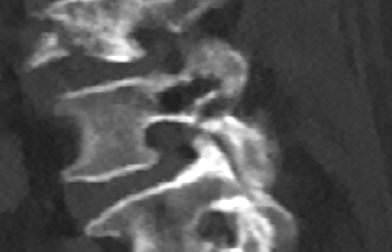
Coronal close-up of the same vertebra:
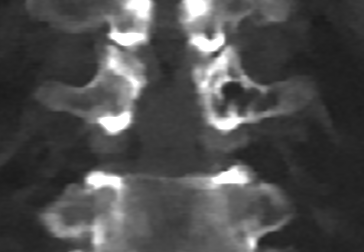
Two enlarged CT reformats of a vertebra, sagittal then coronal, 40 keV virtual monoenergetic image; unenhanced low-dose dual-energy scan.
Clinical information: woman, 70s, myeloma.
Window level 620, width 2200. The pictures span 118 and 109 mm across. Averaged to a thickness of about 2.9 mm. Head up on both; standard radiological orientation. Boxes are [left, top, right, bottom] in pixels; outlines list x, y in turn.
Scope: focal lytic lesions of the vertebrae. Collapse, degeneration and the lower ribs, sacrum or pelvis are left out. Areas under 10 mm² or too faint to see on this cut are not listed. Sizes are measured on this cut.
The pictures show the lumbar spine.
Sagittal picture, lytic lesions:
Lytic lesion, partly visible, at [169, 0, 193, 17]. 17 x 7 mm lytic lesion, outline [200, 78, 210, 81, 213, 86, 176, 111, 166, 111, 160, 106, 159, 101, 163, 94, 178, 85]. Lytic lesion, 9 x 4 mm, at [152, 200, 167, 230].
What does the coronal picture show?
Partly visible lytic lesion, at [228, 0, 240, 10]. 18 x 8 mm lytic lesion, outline [234, 83, 239, 84, 245, 92, 254, 93, 262, 98, 272, 92, 276, 96, 276, 101, 262, 110, 257, 109, 255, 99, 251, 99, 246, 106, 231, 101, 225, 107, 218, 108, 217, 105, 224, 100, 225, 88]. Lytic lesion, 8 x 5 mm, at [264, 199, 279, 224].
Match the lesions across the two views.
Sagittal [159, 78, 213, 111] matches coronal [217, 83, 276, 110]; AP 16 mm, transverse 18 mm, craniocaudal 10 mm.
The lesion at [152, 200, 167, 230] (sagittal) is the one at [264, 199, 279, 224] (coronal): 5 mm front to back, 5 mm side to side, 9 mm tall.